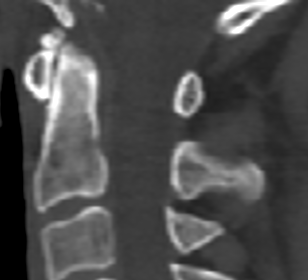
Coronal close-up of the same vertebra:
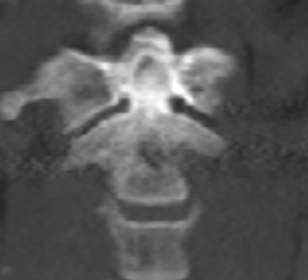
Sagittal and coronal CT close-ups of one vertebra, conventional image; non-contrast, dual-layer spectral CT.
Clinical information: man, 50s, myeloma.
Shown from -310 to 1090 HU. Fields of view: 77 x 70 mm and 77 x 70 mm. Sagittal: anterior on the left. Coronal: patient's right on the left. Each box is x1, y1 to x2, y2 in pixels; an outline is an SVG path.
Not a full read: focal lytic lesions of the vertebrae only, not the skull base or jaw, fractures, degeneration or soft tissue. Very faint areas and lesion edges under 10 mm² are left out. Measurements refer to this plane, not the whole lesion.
The pictures show the cervical spine.
The pictures are centered on C2. Also in view: C1, C3 and C4.
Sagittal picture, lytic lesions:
[{"label": "lytic lesion", "size": "4 x 3 mm", "location": "x1=49 y1=151 x2=60 y2=167"}]
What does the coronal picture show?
[{"label": "lytic lesion", "size": "6 x 4 mm", "location": "outline M143 149L151 153L162 151L163 162L158 167L151 165L140 153Z"}]
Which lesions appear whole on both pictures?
The lesion at x1=49 y1=151 x2=60 y2=167 (sagittal) is the one at x1=140 y1=149 x2=164 y2=167 (coronal): 3 mm front to back, 6 mm side to side, 5 mm tall.